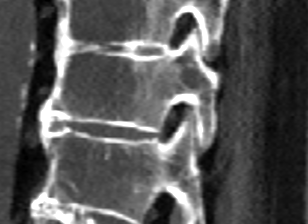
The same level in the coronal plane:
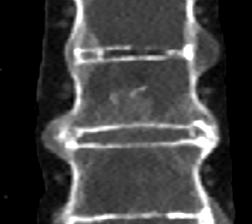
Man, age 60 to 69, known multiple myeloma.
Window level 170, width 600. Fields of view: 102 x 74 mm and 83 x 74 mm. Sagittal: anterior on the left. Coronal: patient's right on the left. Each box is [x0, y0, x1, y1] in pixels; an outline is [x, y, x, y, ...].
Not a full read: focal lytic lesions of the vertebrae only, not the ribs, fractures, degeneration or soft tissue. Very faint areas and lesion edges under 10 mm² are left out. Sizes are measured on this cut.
Two enlarged CT reformats of a vertebra, sagittal then coronal, 80 keV virtual monoenergetic image; low-dose, no contrast.
The pictures show the thoracic spine.
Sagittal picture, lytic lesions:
Partly visible osteolytic lesion, outline [72, 0, 142, 0, 145, 18, 139, 23, 138, 33, 130, 33, 122, 40, 78, 39, 72, 35]. 21 x 17 mm osteolytic lesion, outline [86, 52, 114, 56, 118, 62, 113, 96, 100, 106, 93, 105, 91, 98, 82, 103, 74, 100, 74, 94, 63, 91, 66, 71, 73, 56]. Osteolytic lesion, 8 x 5 mm, at [182, 69, 198, 88]. 31 x 22 mm osteolytic lesion, outline [72, 135, 101, 142, 105, 159, 111, 157, 113, 143, 127, 154, 141, 154, 142, 164, 151, 174, 136, 175, 131, 180, 130, 193, 119, 208, 75, 202, 57, 185, 63, 180, 60, 167, 65, 153, 63, 144]. 5 x 4 mm osteolytic lesion, at [169, 165, 181, 177].
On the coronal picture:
Partly visible osteolytic lesion, outline [92, 0, 185, 0, 182, 46, 171, 49, 167, 44, 157, 47, 153, 43, 136, 49, 130, 43, 100, 44, 83, 11]. 36 x 20 mm osteolytic lesion, outline [166, 59, 185, 61, 188, 91, 181, 93, 158, 118, 151, 113, 146, 79, 137, 87, 116, 88, 102, 103, 83, 97, 83, 89, 97, 64]. 43 x 23 mm osteolytic lesion, outline [158, 146, 170, 148, 176, 161, 171, 168, 188, 176, 194, 198, 189, 209, 149, 210, 143, 197, 138, 212, 132, 208, 93, 214, 77, 211, 86, 198, 86, 172, 92, 171, 90, 159, 81, 163, 74, 156, 77, 150, 90, 148, 93, 154, 107, 148, 152, 151].
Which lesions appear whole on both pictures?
Sagittal [63, 52, 118, 106] matches coronal [83, 59, 188, 118]; AP 18 mm, transverse 35 mm, craniocaudal 20 mm.
The lesion at [57, 135, 151, 208] (sagittal) is the one at [74, 146, 194, 214] (coronal): 31 mm front to back, 40 mm side to side, 24 mm tall.